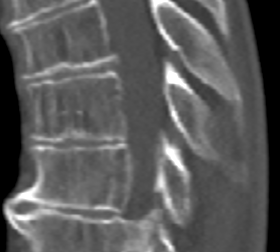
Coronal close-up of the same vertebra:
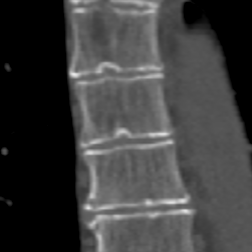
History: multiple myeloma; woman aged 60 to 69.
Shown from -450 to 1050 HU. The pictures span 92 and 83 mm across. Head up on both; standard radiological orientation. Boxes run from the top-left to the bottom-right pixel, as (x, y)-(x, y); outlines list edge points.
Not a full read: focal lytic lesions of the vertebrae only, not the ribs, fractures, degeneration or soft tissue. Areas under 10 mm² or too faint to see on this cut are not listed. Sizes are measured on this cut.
Sagittal and coronal CT close-ups of one vertebra, conventional image; low-dose, no contrast.
The pictures show the thoracic spine.
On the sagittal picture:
11 by 4 mm osteolytic lesion, at (51, 29)-(67, 59).
16 by 8 mm osteolytic lesion, at (78, 15)-(105, 61).
19 by 14 mm osteolytic lesion, in 2 parts (size of the first), outline (58, 89) (65, 89) (69, 94) (75, 95) (78, 102) (91, 105) (88, 116) (97, 132) (88, 132) (80, 126) (75, 126) (71, 117) (64, 120) (64, 127) (61, 131) (53, 130) (59, 125) (58, 116) (68, 112) (66, 102) (62, 111) (56, 108) and (41, 90)-(50, 134).
12 by 6 mm osteolytic lesion, at (51, 157)-(69, 192).
Partly shown osteolytic lesion, at (89, 224)-(103, 251).
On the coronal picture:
16 by 6 mm osteolytic lesion, at (90, 13)-(109, 59).
15 by 12 mm osteolytic lesion, at (90, 90)-(129, 130).
6 by 3 mm osteolytic lesion, at (117, 164)-(127, 181).
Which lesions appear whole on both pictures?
Sagittal (51, 29)-(67, 59) matches coronal (90, 13)-(109, 59); AP 5 mm, transverse 6 mm, craniocaudal 15 mm.
The lesion at (51, 157)-(69, 192) (sagittal) is the one at (117, 164)-(127, 181) (coronal): 6 mm front to back, 3 mm side to side, 12 mm tall.